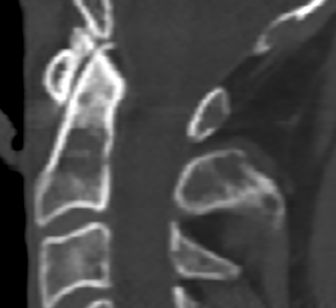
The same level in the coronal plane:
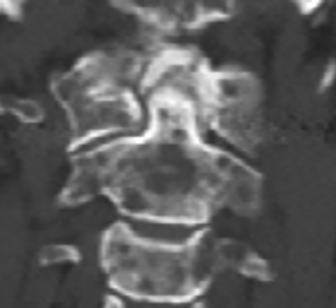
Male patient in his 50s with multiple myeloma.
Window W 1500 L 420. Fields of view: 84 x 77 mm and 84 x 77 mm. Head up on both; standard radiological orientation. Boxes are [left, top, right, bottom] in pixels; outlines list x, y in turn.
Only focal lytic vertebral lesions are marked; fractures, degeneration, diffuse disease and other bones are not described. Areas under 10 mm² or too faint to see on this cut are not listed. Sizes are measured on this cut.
Spine CT, one level in sagittal and coronal reformats, standard (polyenergetic) image; non-contrast, dual-layer spectral CT.
Region: cervical spine.
The pictures are centered on C2. Neighbors in view: C1, C3 and C4.
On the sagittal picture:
1.3 x 1.1 cm focal lytic lesion, at [58, 128, 100, 178]; mean about 80 HU.
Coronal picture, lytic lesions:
0.4 x 0.4 cm focal lytic lesion, at [82, 173, 97, 188]. Focal lytic lesion, 0.7 x 0.5 cm, at [125, 189, 145, 210]. Focal lytic lesion, 1.5 x 1.2 cm, at [138, 144, 194, 193]; mean about 70 HU. 1.2 x 0.5 cm focal lytic lesion, at [192, 233, 218, 277]; mean about 80 HU.
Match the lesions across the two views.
Sagittal [58, 128, 100, 178] matches coronal [138, 144, 194, 193]; AP 11 mm, transverse 14 mm, craniocaudal 13 mm.